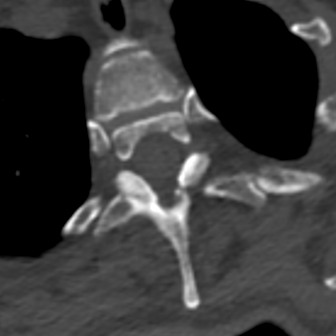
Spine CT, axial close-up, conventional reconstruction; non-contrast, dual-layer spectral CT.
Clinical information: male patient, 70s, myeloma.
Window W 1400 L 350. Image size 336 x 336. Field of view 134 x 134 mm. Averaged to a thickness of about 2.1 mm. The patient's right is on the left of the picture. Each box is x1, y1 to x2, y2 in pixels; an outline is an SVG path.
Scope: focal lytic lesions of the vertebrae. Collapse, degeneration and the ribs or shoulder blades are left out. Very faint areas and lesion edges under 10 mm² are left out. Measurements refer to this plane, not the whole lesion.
The slice lies in the thoracic spine.
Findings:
No lytic lesion is recorded on this cut.